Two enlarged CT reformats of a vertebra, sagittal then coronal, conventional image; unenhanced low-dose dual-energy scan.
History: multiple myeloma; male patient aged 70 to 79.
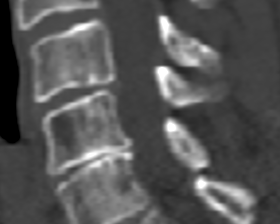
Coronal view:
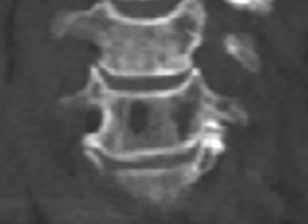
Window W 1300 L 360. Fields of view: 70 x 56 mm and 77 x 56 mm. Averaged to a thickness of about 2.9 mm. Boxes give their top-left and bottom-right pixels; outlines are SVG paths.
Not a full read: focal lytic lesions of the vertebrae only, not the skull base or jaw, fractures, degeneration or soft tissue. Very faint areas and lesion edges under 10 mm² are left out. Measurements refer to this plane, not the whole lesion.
The pictures show the cervical spine.
The pictures are centered on C5. Also in view: C3, C4, C6 and C7.
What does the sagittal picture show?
[{"label": "focal lytic lesion", "size": "10 x 6 mm", "location": "x1=51 y1=112 x2=74 y2=152"},
{"label": "focal lytic lesion", "size": "partly shown", "location": "outline M75 192L80 193L81 201L94 223H80L74 210Z"},
{"label": "focal lytic lesion", "size": "4 x 4 mm", "location": "x1=117 y1=173 x2=131 y2=190"}]
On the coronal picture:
[{"label": "focal lytic lesion", "size": "5 x 4 mm", "location": "x1=173 y1=13 x2=192 y2=28"},
{"label": "focal lytic lesion", "size": "8 x 6 mm", "location": "x1=126 y1=100 x2=149 y2=132"},
{"label": "focal lytic lesion", "size": "11 x 6 mm", "location": "x1=171 y1=97 x2=199 y2=138"}]
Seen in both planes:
Sagittal x1=51 y1=112 x2=74 y2=152 matches coronal x1=126 y1=100 x2=149 y2=132; AP 6 mm, transverse 6 mm, craniocaudal 10 mm.